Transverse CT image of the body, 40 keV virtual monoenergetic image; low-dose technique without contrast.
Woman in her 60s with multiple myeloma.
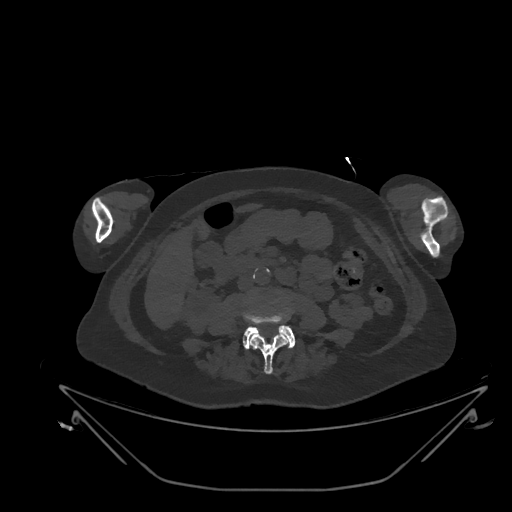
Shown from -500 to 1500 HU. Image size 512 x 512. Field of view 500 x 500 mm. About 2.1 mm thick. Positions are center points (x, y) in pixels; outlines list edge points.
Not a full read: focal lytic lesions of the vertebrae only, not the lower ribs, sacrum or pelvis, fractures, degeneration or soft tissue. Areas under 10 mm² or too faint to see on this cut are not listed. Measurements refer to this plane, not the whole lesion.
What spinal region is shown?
Region: lumbar spine.
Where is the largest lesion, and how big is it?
No lytic lesion was outlined on this cut.